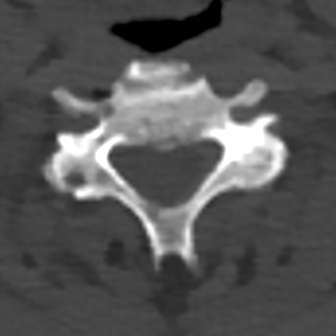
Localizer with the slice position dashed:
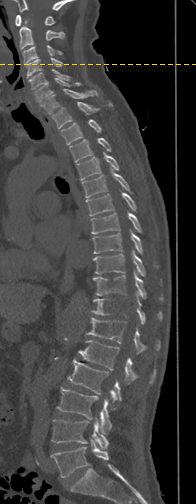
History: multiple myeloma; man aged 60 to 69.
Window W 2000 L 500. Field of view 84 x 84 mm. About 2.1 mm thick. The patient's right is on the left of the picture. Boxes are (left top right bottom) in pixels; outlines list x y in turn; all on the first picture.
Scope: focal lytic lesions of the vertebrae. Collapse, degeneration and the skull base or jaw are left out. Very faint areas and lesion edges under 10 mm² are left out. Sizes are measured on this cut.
Top picture: spine CT, axial close-up, monoenergetic 40 keV image; unenhanced low-dose dual-energy scan.
The slice cuts parts of C3 and C4.
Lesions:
No focal lytic lesion is marked on this image.